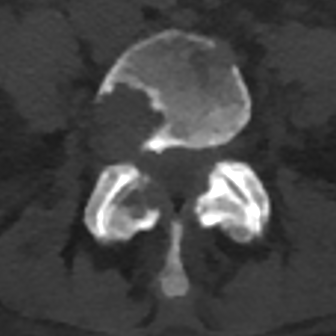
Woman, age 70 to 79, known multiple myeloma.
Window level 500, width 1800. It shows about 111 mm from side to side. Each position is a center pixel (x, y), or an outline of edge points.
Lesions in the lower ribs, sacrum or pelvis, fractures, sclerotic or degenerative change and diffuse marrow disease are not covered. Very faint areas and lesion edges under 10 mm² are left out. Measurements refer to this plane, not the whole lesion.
Transverse CT image centered on the spine, monoenergetic 40 keV image; non-contrast, dual-layer spectral CT.
The slice lies in the lumbar spine.
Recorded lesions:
21 x 16 mm lytic lesion, at center (132, 110). Lytic lesion, 6 x 4 mm, at center (129, 199). 9 x 8 mm lytic lesion, at center (201, 60).
Summary: three lytic lesions. Largest: 21 x 16 mm.